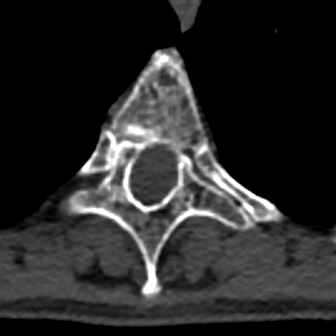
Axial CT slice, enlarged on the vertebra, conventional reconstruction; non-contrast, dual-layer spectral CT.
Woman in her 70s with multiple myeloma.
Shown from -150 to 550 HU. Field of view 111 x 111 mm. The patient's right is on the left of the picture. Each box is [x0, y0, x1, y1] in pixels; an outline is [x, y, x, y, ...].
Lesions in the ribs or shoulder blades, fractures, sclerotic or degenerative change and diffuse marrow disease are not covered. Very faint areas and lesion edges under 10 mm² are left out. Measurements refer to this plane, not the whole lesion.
Region: thoracic spine.
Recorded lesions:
6 by 4 mm osteolytic lesion, at [158, 71, 174, 85].
In all, one osteolytic lesion on this image.